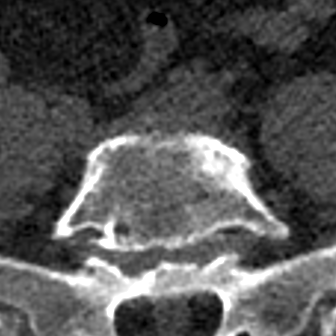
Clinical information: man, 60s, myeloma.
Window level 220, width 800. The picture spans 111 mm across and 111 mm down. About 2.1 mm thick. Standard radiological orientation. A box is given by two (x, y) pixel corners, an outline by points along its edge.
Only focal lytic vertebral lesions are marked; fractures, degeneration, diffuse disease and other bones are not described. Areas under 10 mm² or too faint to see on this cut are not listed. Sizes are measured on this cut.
Transverse CT image centered on the spine, conventional image; non-contrast, dual-layer spectral CT.
Lumbar spine.
Level: L5.
Vertebra: (55, 136)-(287, 250).
Lesions:
No lytic lesion is recorded on this cut.